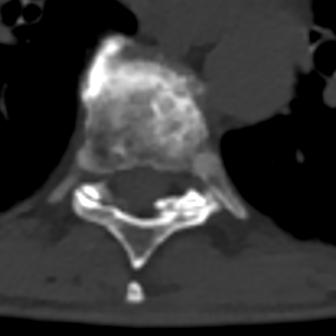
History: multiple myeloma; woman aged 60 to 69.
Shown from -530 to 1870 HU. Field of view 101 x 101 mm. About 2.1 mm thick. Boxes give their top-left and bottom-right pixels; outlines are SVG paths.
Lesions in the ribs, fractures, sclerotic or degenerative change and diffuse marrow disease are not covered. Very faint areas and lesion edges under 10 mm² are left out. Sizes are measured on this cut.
Transverse CT image centered on the spine, virtual monoenergetic reconstruction at 40 keV; non-contrast, dual-layer spectral CT.
Region: thoracic spine.
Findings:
- Osteolytic lesion, 8 x 4 mm, at x1=95 y1=134 x2=107 y2=159.